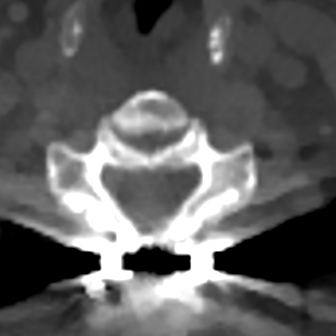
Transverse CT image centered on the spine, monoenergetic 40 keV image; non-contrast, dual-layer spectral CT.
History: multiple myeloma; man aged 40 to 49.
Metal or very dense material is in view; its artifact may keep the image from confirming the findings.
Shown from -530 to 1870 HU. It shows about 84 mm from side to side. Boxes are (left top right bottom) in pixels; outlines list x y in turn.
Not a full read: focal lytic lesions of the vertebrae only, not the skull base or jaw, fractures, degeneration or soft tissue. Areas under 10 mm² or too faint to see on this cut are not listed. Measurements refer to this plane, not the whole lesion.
The slice lies in the cervical spine.
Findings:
No lytic lesion is recorded on this cut.